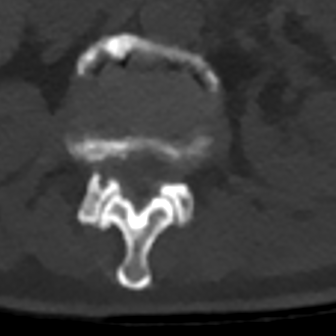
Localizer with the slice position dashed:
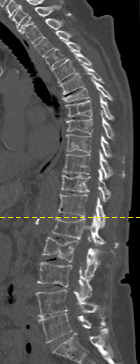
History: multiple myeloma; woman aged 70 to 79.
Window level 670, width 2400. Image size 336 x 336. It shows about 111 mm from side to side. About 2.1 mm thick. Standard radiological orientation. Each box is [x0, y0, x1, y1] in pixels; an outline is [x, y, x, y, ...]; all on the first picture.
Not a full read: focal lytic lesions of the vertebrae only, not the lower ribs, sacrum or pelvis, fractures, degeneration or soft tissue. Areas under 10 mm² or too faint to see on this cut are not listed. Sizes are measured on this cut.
Top picture: axial CT slice, enlarged on the vertebra, 40 keV virtual monoenergetic image; low-dose, no contrast.
Levels in the slice: T12 and L1.
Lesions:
No focal lytic lesion is marked on this image.